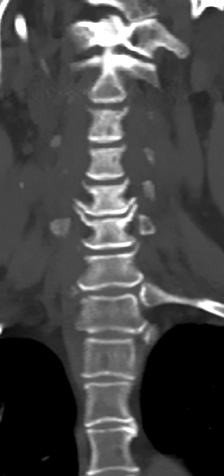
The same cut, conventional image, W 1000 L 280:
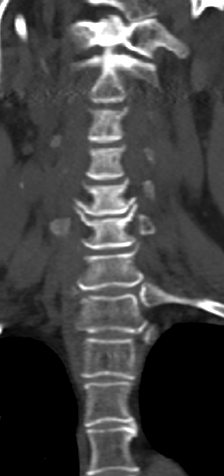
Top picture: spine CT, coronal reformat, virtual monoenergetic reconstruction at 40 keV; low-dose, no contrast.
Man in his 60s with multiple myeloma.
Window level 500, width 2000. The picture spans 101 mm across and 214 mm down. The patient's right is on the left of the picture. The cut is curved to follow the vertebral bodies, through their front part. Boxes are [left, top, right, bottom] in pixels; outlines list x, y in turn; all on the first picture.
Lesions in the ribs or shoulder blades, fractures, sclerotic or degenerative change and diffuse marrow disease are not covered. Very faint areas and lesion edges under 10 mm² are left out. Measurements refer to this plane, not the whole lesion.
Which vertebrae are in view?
Vertebrae in view: C1 to T4.
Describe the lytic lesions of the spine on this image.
- Focal osteolytic lesion, 6 x 4 mm, at [100, 354, 108, 367].